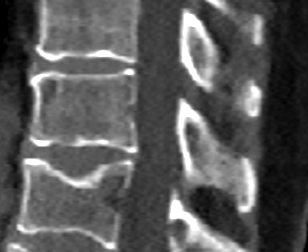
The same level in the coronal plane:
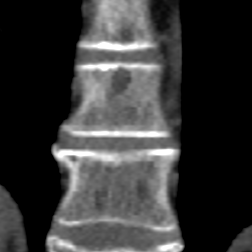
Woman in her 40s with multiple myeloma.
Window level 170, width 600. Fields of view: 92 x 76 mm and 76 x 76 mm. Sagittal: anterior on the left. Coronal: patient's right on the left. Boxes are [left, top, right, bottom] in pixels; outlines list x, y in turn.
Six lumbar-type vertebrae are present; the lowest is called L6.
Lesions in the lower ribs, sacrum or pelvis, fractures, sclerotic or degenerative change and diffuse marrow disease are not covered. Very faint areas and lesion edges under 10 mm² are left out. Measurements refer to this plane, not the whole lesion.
Spine CT, one level in sagittal and coronal reformats, virtual monoenergetic reconstruction at 80 keV; low-dose, no contrast.
The pictures show the thoracic and lumbar spine.
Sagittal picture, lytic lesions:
Osteolytic lesion, 8 by 4 mm, at [43, 80, 55, 106].
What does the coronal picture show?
4 by 4 mm osteolytic lesion, at [121, 27, 133, 40]. Osteolytic lesion, 11 by 6 mm, seen as 2 separate areas, of which the first was measured, [108, 69, 130, 102] and [125, 105, 137, 119]. Osteolytic lesion, 6 by 3 mm, at [95, 191, 104, 210].